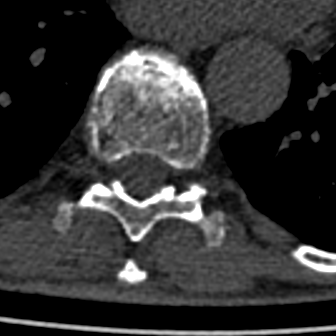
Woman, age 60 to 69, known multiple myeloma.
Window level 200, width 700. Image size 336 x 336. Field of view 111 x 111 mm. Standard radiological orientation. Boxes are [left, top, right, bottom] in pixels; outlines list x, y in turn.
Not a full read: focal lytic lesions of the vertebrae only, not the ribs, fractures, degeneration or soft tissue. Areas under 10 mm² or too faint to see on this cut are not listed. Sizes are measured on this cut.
Axial CT of the spine, zoomed in, conventional reconstruction; low-dose, no contrast.
Region: thoracic spine.
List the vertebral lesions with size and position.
Lytic lesion, 6 x 4 mm, at [98, 131, 109, 150].
Total: one lytic lesion.